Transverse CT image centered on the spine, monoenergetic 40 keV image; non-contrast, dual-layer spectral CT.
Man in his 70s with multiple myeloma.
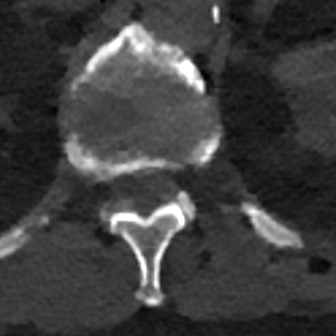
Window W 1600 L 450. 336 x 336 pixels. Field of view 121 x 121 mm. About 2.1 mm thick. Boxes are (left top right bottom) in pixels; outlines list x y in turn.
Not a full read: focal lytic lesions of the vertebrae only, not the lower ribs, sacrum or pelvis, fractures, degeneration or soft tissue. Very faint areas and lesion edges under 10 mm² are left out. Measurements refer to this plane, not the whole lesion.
Region: thoracic and lumbar spine.
The vertebra's cross-section is at (65 43 218 304).
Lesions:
No lytic lesion was outlined on this cut.